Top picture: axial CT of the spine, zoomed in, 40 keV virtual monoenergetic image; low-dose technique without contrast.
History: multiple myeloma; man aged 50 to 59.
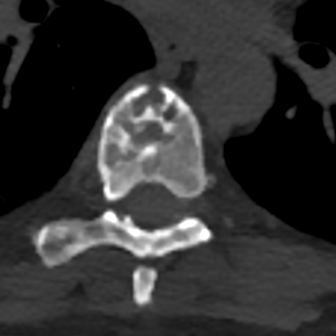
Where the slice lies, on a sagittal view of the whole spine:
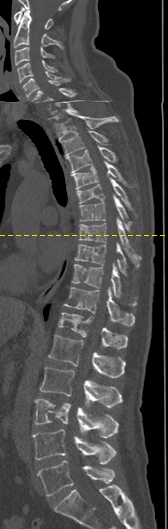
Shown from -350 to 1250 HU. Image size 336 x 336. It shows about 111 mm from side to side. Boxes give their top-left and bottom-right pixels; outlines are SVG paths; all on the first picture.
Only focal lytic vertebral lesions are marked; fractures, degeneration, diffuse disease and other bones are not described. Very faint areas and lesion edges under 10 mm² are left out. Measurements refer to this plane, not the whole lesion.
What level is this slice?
Levels in the slice: T7 and T8.
The vertebra's cross-section is at x1=36 y1=85 x2=209 y2=263.
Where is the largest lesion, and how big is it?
Focal osteolytic lesion, 20 mm, seen as 2 separate areas, of which the first was measured, outline M123 118L132 124L135 132H140L147 123H157L162 127L164 135H172L174 138L167 143L161 140L135 143L130 133L117 121Z and outline M152 85L156 86L162 95V100L156 104L146 105L144 110L135 116L134 100L147 93Z.
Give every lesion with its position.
- Focal osteolytic lesion, 8 mm, at x1=107 y1=144 x2=118 y2=166.
- Focal osteolytic lesion, 20 mm, seen as 2 separate areas, of which the first was measured, outline M123 118L132 124L135 132H140L147 123H157L162 127L164 135H172L174 138L167 143L161 140L135 143L130 133L117 121Z and outline M152 85L156 86L162 95V100L156 104L146 105L144 110L135 116L134 100L147 93Z.
- Focal osteolytic lesion, 6 mm, at x1=163 y1=106 x2=177 y2=119.